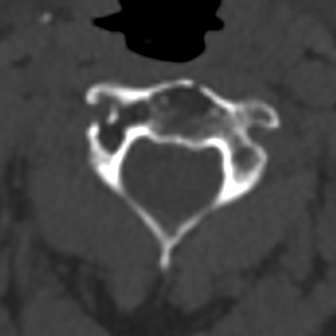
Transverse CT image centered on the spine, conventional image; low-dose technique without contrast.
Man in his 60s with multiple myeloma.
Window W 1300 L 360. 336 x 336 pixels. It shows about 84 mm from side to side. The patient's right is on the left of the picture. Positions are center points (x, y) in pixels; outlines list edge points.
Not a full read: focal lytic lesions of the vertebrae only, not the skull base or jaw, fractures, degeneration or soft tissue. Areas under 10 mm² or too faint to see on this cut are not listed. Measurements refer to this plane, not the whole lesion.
This is C2.
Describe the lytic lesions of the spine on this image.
- Osteolytic lesion, 14 mm, outline (132, 104) (146, 104) (151, 114) (139, 122) (127, 123) (121, 129) (117, 144) (107, 145) (102, 137) (103, 126) (112, 127) (118, 120) (118, 110).
- Osteolytic lesion, 13 mm, at center (184, 111).